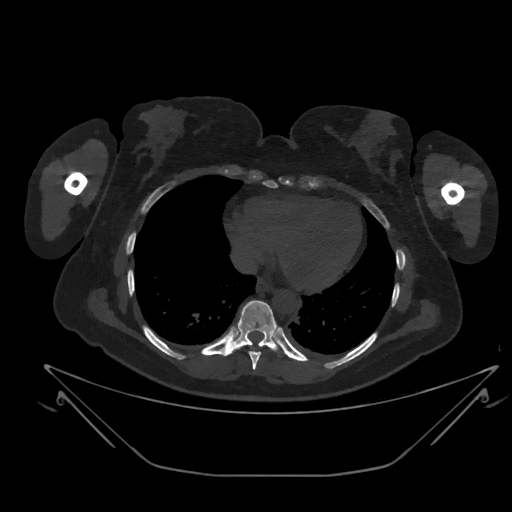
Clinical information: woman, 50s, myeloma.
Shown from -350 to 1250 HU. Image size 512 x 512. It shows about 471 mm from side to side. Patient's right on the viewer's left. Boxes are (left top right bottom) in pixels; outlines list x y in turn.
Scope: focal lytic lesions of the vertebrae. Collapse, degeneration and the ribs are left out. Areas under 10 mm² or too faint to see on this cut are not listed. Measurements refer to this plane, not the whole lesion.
CT, axial slice, full field of view, 40 keV virtual monoenergetic image; low-dose, no contrast.
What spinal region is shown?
Thoracic spine.
Levels in the slice: T9 and T10.
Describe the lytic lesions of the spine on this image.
No lytic lesion was outlined on this cut.